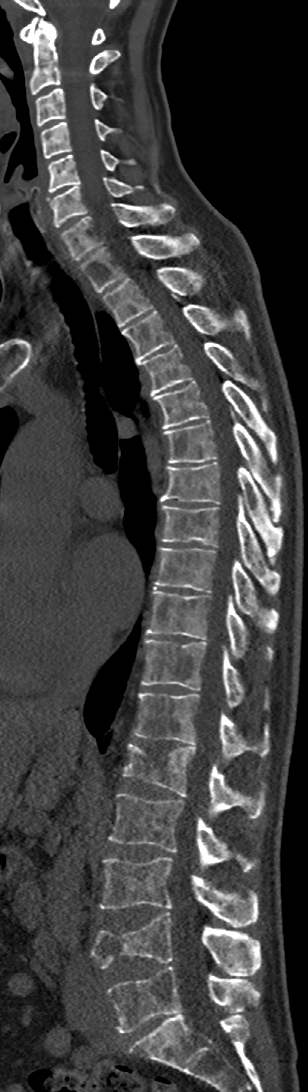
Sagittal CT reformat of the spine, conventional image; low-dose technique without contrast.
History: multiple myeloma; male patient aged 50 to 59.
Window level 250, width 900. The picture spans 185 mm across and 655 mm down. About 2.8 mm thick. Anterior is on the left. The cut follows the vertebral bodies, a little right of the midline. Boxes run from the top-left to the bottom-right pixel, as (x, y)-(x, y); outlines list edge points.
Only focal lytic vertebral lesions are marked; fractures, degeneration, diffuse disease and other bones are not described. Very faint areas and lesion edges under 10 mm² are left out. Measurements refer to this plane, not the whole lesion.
Levels shown: C1 to L5.
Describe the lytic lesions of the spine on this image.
Lytic lesion, 1.4 x 1.0 cm, at (88, 262)-(109, 281); attenuation near 20 HU. Lytic lesion, 0.7 x 0.4 cm, at (127, 305)-(136, 312). Lytic lesion, 1.0 x 0.6 cm, at (138, 326)-(148, 340); attenuation near 80 HU. 0.9 x 0.5 cm lytic lesion, in 2 parts (size of the first), (155, 374)-(162, 388) and (166, 369)-(179, 376). 0.4 x 0.3 cm lytic lesion, at (166, 407)-(171, 412). 1.7 x 0.7 cm lytic lesion, at (174, 431)-(185, 457); attenuation near 60 HU. Lytic lesion, 1.6 x 0.4 cm, at (246, 484)-(254, 508); attenuation near 80 HU. 0.5 x 0.3 cm lytic lesion, at (177, 555)-(182, 562). 1.6 x 0.7 cm lytic lesion, at (157, 599)-(168, 625); attenuation near 70 HU. 0.5 x 0.4 cm lytic lesion, at (189, 600)-(196, 607). Lytic lesion, 0.5 x 0.2 cm, at (205, 598)-(208, 606). Lytic lesion, 1.7 x 1.4 cm, at (166, 655)-(193, 680); attenuation near 60 HU. Lytic lesion, 2.0 x 0.7 cm, at (167, 700)-(179, 733); attenuation near 50 HU. Lytic lesion, 2.4 x 1.3 cm, outline (143, 757) (166, 757) (166, 766) (163, 769) (167, 777) (164, 781) (168, 782) (170, 784) (169, 786) (158, 780) (160, 777) (160, 769) (154, 768) (154, 765) (152, 763) (149, 763) (148, 761) (143, 761); attenuation near 40 HU. Lytic lesion, 0.9 x 0.6 cm, at (151, 830)-(160, 841). 1.6 x 1.1 cm lytic lesion, at (110, 880)-(128, 905); attenuation near 70 HU. 0.5 x 0.4 cm lytic lesion, at (241, 890)-(248, 897). 1.4 x 1.2 cm lytic lesion, at (100, 936)-(120, 958); attenuation near 40 HU. 2.1 x 1.2 cm lytic lesion, at (146, 925)-(166, 959); attenuation near 90 HU. Lytic lesion, 0.6 x 0.4 cm, at (127, 1010)-(135, 1017). Lytic lesion, 1.9 x 1.2 cm, at (151, 973)-(171, 1004); attenuation near 50 HU.
Summary: 21 lytic lesions. The largest measures 2.4 x 1.3 cm.